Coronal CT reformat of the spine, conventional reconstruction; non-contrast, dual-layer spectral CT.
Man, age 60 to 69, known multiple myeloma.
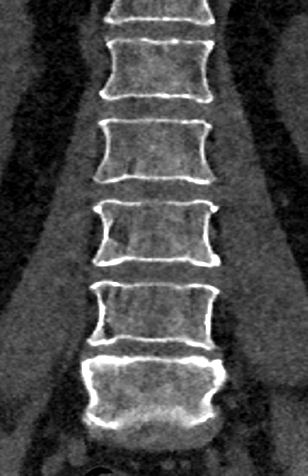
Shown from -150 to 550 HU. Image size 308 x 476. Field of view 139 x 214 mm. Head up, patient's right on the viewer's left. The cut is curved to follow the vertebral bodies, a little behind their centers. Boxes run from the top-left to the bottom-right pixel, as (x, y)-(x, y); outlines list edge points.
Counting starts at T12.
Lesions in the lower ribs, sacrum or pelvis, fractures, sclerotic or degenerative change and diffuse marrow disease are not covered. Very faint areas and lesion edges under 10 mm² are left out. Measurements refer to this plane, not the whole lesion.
Vertebrae in view: T12 to L5.
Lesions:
- Osteolytic lesion, 9 x 6 mm, at (189, 67)-(201, 85).
- Osteolytic lesion, 6 x 3 mm, at (128, 161)-(134, 173).
- Osteolytic lesion, 10 x 8 mm, at (111, 227)-(127, 244).
- Osteolytic lesion, 5 x 3 mm, at (184, 209)-(190, 220).
- Osteolytic lesion, 6 x 2 mm, at (102, 288)-(107, 301).
- Osteolytic lesion, 7 x 5 mm, at (104, 323)-(114, 337).
- Osteolytic lesion, 8 x 5 mm, at (189, 289)-(205, 302).